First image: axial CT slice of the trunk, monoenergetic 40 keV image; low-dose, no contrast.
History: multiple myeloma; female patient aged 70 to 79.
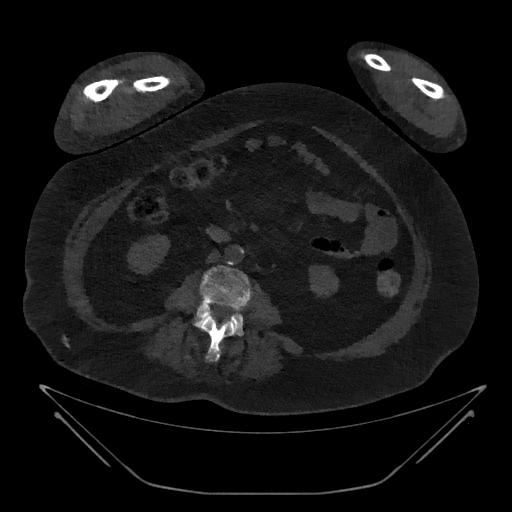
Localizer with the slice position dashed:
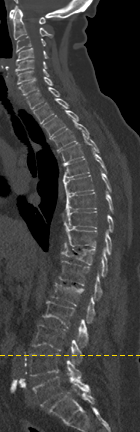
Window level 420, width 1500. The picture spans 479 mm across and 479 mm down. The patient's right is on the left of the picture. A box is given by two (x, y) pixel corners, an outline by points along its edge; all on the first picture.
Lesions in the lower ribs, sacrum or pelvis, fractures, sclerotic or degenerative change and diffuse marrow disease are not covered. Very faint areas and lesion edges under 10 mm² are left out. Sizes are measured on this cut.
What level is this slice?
Levels in the slice: L3 and L4.
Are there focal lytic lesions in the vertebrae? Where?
No focal lytic lesion is marked on this image.